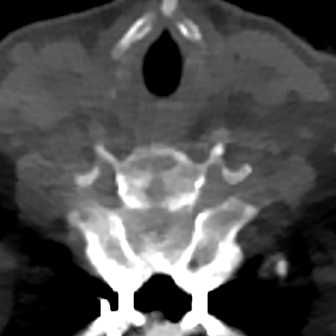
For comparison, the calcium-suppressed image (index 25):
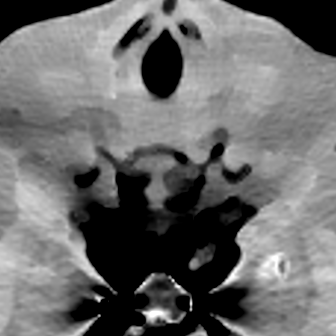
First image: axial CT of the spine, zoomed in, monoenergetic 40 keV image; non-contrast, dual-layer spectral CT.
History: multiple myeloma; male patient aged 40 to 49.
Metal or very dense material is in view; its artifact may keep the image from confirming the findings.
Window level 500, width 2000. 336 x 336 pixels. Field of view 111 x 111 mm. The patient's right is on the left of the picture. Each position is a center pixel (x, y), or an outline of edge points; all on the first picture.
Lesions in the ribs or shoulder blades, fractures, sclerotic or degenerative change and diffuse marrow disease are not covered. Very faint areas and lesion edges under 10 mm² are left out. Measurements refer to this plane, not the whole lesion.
Cervical and thoracic spine.
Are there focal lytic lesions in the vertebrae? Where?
No lytic lesion was outlined on this cut.